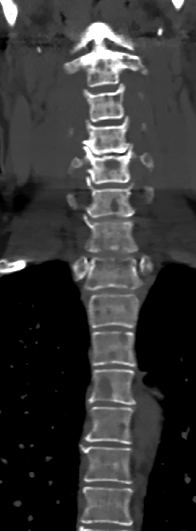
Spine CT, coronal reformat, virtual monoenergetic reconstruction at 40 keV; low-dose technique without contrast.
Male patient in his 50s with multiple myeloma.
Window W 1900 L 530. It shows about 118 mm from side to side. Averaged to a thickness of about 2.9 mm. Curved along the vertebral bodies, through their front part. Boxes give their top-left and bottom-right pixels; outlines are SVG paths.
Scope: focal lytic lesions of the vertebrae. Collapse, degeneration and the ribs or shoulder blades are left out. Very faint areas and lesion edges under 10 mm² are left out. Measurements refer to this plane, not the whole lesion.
Levels shown: C1 to T8.
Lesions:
[{"label": "focal lytic lesion", "size": "5 by 3 mm", "location": "seen as 2 separate areas, of which the first was measured, x1=98 y1=60 x2=103 y2=68 and x1=91 y1=74 x2=96 y2=80"},
{"label": "focal lytic lesion", "size": "5 by 4 mm", "location": "x1=113 y1=95 x2=119 y2=101"},
{"label": "focal lytic lesion", "size": "10 by 6 mm", "location": "x1=104 y1=160 x2=119 y2=169"},
{"label": "focal lytic lesion", "size": "7 by 5 mm", "location": "x1=110 y1=199 x2=117 y2=210"},
{"label": "focal lytic lesion", "size": "8 by 5 mm", "location": "x1=95 y1=238 x2=104 y2=249"},
{"label": "focal lytic lesion", "size": "6 by 5 mm", "location": "x1=88 y1=279 x2=96 y2=286"},
{"label": "focal lytic lesion", "size": "4 by 3 mm", "location": "x1=94 y1=300 x2=98 y2=305"},
{"label": "focal lytic lesion", "size": "6 by 3 mm", "location": "x1=95 y1=311 x2=99 y2=319"},
{"label": "focal lytic lesion", "size": "5 by 3 mm", "location": "x1=109 y1=352 x2=115 y2=357"},
{"label": "focal lytic lesion", "size": "8 by 5 mm", "location": "x1=118 y1=333 x2=127 y2=344"},
{"label": "focal lytic lesion", "size": "13 by 8 mm", "location": "x1=98 y1=378 x2=111 y2=398"},
{"label": "focal lytic lesion", "size": "9 by 5 mm", "location": "x1=117 y1=423 x2=125 y2=437"},
{"label": "focal lytic lesion", "size": "4 by 3 mm", "location": "x1=107 y1=466 x2=112 y2=470"}]